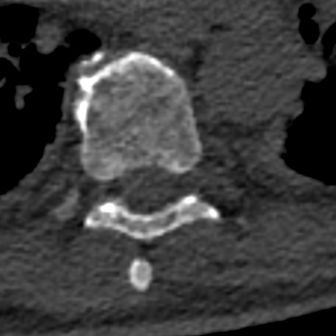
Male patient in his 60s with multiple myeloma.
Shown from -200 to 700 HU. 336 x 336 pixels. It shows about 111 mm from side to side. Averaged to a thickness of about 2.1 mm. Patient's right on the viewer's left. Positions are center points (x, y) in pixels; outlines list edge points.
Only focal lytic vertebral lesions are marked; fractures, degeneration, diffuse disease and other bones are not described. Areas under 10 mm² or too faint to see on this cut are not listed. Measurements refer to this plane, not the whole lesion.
Axial CT of the spine, zoomed in, conventional image; unenhanced low-dose dual-energy scan.
The slice lies in the thoracic spine.
The slice cuts parts of T7 and T8.
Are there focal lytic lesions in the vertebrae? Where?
- 6 mm focal lytic lesion, at center (93, 118).
- 6 mm focal lytic lesion, at center (103, 86).
- 10 mm focal lytic lesion, at center (154, 104).